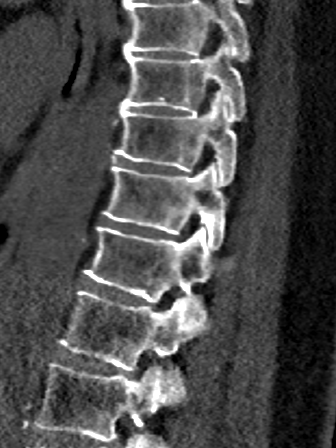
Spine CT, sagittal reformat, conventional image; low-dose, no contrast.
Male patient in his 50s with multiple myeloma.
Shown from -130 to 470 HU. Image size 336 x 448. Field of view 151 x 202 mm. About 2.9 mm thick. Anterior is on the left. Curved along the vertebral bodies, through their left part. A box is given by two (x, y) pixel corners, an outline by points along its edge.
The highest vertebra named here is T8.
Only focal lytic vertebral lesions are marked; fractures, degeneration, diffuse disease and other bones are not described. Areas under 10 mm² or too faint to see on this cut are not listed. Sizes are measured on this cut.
Vertebrae in view: T8 to L3.
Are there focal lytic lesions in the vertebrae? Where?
[{"label": "focal lytic lesion", "size": "12 mm", "location": "(136, 126)-(153, 149)", "density": "about -10 HU inside"},
{"label": "focal lytic lesion", "size": "12 mm", "location": "(126, 178)-(141, 201)"},
{"label": "focal lytic lesion", "size": "4 mm", "location": "(171, 195)-(179, 202)"},
{"label": "focal lytic lesion", "size": "10 mm", "location": "(182, 259)-(198, 277)", "density": "about 0 HU inside"},
{"label": "focal lytic lesion", "size": "23 mm", "location": "outline (106, 323) (111, 325) (115, 323) (121, 326) (129, 326) (132, 324) (133, 327) (126, 336) (118, 334) (119, 330) (114, 328) (111, 331) (109, 341) (104, 342) (102, 348) (98, 351) (91, 349) (85, 340) (85, 327) (89, 324) (92, 325) (90, 329) (90, 339) (98, 343) (104, 336) (99, 331) (99, 328)", "density": "about -10 HU inside"}]